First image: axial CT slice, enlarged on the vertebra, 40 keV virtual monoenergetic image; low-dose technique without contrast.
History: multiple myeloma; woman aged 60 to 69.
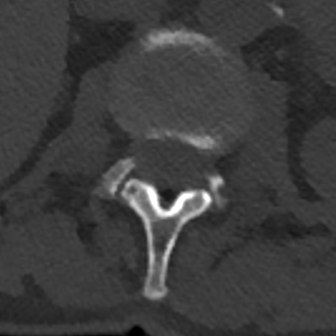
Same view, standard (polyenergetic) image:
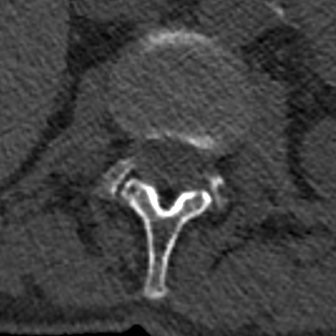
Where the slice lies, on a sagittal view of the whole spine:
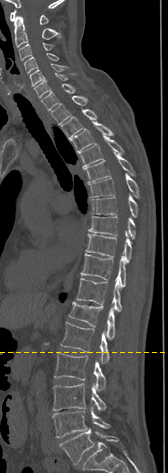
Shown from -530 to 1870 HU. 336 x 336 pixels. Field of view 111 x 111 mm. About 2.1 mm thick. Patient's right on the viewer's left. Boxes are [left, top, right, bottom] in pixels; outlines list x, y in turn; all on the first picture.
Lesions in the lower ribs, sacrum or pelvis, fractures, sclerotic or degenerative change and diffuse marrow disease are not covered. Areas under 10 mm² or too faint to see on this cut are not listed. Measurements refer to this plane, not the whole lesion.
The slice cuts parts of L1 and L2.
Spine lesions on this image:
No focal lytic lesion is marked on this image.